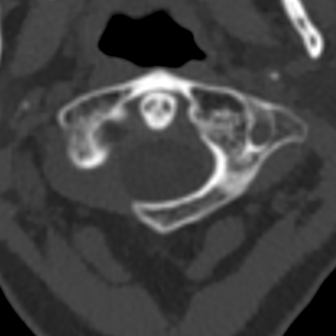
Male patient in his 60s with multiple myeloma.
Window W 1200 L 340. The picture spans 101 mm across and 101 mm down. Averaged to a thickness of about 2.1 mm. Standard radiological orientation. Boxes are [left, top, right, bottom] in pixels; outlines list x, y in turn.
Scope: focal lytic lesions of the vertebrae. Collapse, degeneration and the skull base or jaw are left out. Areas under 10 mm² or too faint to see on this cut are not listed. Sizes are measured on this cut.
Axial CT of the spine, zoomed in, monoenergetic 120 keV image; non-contrast, dual-layer spectral CT.
The slice cuts parts of C1 and C2.
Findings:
No focal lytic lesion is marked on this image.